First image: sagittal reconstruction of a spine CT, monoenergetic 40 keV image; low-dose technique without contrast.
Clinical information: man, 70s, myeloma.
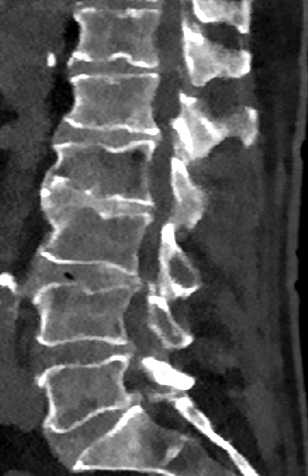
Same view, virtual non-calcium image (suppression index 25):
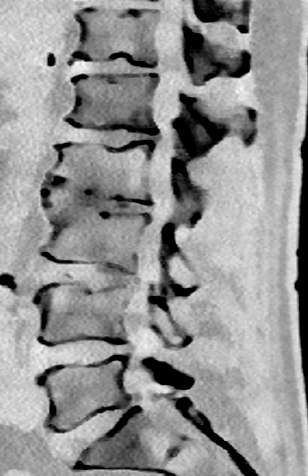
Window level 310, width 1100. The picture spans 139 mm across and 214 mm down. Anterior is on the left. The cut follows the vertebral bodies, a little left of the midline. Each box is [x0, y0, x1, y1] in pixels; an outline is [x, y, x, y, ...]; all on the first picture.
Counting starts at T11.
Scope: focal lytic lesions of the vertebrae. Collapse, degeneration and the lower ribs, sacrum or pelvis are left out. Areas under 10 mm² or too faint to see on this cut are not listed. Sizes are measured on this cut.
Vertebrae in view: T11 to L5.
Vertebrae:
T11: [146, 0, 248, 32]; T12: [71, 8, 250, 84]; L1: [65, 74, 255, 161]; L2: [41, 141, 204, 228]; L3: [39, 203, 198, 296]; L4: [32, 282, 192, 346]; L5: [39, 356, 194, 432]
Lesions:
[{"label": "focal osteolytic lesion", "size": "0.6 x 0.5 cm", "location": "[132, 150, 143, 161]"},
{"label": "focal osteolytic lesion", "size": "1.4 x 0.8 cm", "location": "[171, 258, 192, 286]"}]